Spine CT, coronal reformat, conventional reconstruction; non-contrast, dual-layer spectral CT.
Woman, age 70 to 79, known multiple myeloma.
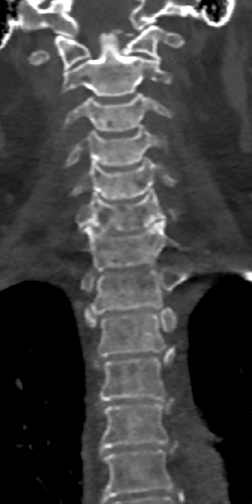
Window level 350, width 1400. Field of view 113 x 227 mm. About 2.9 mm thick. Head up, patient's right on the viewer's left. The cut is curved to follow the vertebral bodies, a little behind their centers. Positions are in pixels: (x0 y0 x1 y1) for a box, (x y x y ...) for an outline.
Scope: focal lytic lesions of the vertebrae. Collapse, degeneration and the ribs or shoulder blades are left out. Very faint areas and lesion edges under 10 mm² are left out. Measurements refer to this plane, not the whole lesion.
Vertebrae in view: C1 to T6.
Findings:
5 mm osteolytic lesion, at (136 179 145 187).
7 mm osteolytic lesion, at (99 209 111 222).
7 mm osteolytic lesion, in 2 parts (size of the first), (111 366 123 378) and (129 366 136 377).
7 mm osteolytic lesion, at (115 469 124 482).
5 mm osteolytic lesion, at (151 467 161 474).